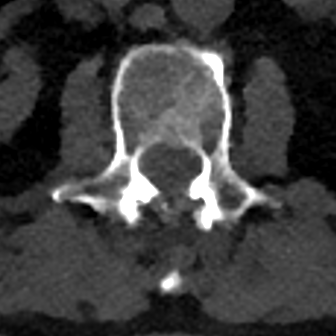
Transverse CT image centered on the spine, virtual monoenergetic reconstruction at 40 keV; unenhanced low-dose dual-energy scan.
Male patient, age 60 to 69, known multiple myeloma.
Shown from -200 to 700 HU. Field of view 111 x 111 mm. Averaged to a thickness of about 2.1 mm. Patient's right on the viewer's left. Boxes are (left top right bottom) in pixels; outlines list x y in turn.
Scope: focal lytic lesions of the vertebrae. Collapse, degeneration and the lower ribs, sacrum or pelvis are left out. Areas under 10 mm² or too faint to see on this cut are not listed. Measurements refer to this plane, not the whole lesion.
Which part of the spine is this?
Lumbar spine.
Levels in the slice: L1 and L2.
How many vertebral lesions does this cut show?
Two focal lytic lesions.
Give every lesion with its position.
- Focal lytic lesion, 1.5 x 0.8 cm, outline (121 112 132 112 130 116 136 118 144 129 137 133 137 144 132 155 126 153 126 136 120 127).
- Focal lytic lesion, 1.5 x 0.7 cm, outline (213 109 221 112 222 126 216 131 216 144 209 154 202 147 202 130 199 126 213 117).